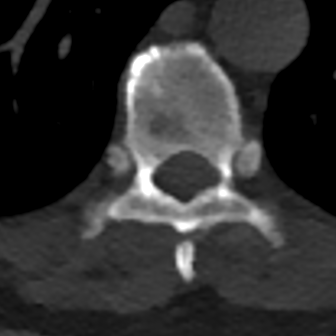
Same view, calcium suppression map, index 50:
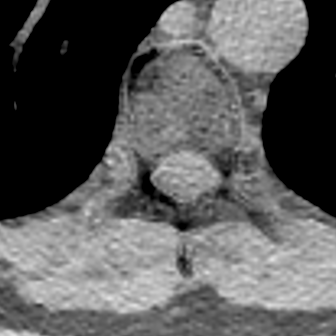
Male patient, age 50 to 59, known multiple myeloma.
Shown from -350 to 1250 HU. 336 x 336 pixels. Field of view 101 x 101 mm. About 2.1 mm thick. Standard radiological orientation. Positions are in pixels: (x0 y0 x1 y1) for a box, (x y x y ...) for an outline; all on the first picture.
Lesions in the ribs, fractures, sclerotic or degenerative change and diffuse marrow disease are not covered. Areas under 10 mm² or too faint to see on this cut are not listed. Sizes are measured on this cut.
Top picture: axial CT of the spine, zoomed in, monoenergetic 40 keV image; low-dose, no contrast.
Region: thoracic spine.
Levels in the slice: T6 and T7.
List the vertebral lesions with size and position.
Focal lytic lesion, 1.2 x 0.8 cm, outline (158 112 168 118 177 115 182 130 188 132 188 135 184 136 182 130 175 133 173 140 168 134 164 134 162 138 158 134 151 135 150 123).
Total: one focal lytic lesion.